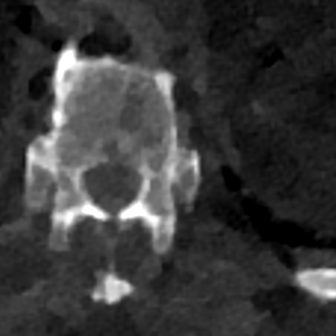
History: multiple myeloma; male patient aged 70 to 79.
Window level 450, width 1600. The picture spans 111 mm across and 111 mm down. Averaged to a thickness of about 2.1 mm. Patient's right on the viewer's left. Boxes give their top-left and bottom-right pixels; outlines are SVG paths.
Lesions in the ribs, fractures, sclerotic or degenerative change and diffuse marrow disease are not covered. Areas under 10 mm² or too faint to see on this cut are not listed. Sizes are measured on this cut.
Spine CT, axial close-up, 40 keV virtual monoenergetic image; low-dose, no contrast.
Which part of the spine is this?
Region: thoracic spine.
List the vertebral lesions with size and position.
Focal lytic lesion, 14 x 8 mm, at x1=120 y1=89 x2=143 y2=129.